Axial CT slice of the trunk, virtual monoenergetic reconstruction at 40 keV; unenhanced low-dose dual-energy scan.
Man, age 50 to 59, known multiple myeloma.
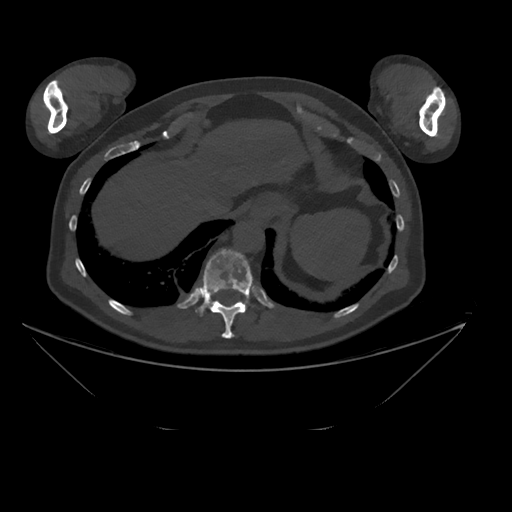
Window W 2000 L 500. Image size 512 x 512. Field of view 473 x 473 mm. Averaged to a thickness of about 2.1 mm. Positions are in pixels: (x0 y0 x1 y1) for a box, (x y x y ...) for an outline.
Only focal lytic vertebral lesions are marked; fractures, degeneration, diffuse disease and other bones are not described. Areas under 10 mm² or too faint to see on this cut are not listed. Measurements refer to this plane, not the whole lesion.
The slice lies in the thoracic spine.
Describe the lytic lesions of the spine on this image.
5 x 4 mm lytic lesion, at (208 290 212 294). 7 x 3 mm lytic lesion, at (217 264 221 269). 10 x 8 mm lytic lesion, at (219 271 228 279). Lytic lesion, 20 x 14 mm, at (231 264 246 281).
Summary: four lytic lesions. Largest: 20 x 14 mm.